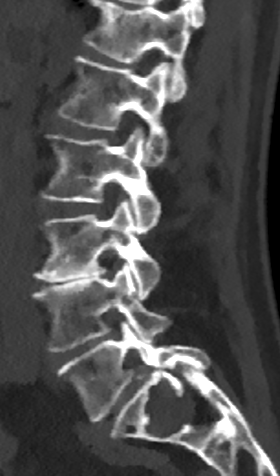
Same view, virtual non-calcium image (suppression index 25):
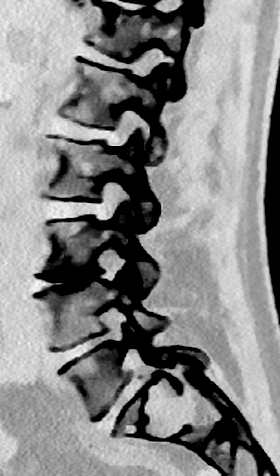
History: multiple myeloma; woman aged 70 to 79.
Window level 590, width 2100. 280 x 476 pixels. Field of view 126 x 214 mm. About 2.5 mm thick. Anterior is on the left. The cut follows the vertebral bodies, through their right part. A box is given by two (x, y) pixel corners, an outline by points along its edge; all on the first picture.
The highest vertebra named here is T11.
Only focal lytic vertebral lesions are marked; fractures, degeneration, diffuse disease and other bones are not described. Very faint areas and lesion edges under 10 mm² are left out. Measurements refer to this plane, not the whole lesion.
First image: sagittal reconstruction of a spine CT, monoenergetic 40 keV image; low-dose, no contrast.
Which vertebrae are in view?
Vertebrae in view: T11 to L5.
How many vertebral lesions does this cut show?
Four focal osteolytic lesions.
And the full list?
6 x 3 mm focal osteolytic lesion, at (143, 23)-(149, 36).
6 x 4 mm focal osteolytic lesion, at (77, 109)-(90, 117).
7 x 5 mm focal osteolytic lesion, at (80, 160)-(92, 175).
10 x 7 mm focal osteolytic lesion, at (59, 223)-(79, 239).